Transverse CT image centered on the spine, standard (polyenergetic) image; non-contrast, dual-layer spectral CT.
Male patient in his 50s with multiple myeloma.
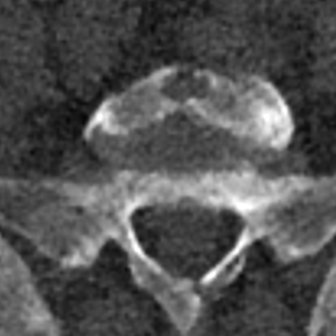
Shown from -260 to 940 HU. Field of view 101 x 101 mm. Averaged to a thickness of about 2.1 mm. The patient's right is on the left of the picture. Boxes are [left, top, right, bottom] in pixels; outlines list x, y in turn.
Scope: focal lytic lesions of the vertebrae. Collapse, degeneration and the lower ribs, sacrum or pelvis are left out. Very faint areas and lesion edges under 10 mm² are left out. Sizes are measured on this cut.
Lumbar spine.
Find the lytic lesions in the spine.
13 x 8 mm focal osteolytic lesion, at [162, 69, 205, 98].
In all, one focal osteolytic lesion on this image.